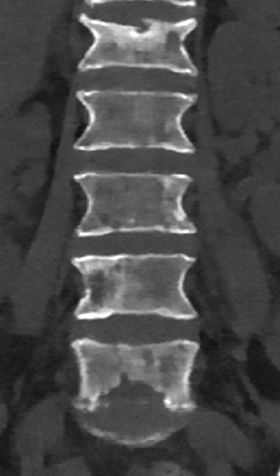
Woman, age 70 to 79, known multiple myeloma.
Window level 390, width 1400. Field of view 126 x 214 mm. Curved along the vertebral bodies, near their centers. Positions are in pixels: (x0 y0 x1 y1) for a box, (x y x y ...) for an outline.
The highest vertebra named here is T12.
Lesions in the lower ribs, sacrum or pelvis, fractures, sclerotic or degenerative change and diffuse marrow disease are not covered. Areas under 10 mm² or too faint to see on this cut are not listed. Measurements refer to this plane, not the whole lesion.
Coronal CT reformat of the spine, monoenergetic 40 keV image; low-dose technique without contrast.
Levels shown: T12 to L5.
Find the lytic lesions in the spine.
[{"label": "lytic lesion", "size": "10 x 6 mm", "location": "(165 32 179 51)"},
{"label": "lytic lesion", "size": "6 x 3 mm", "location": "(99 213 107 223)"},
{"label": "lytic lesion", "size": "14 x 10 mm", "location": "outline (96 273 103 274 105 280 112 286 107 291 108 294 100 301 94 303 91 300 91 287 95 283 93 275)"},
{"label": "lytic lesion", "size": "8 x 2 mm", "location": "(87 363 103 366)"},
{"label": "lytic lesion", "size": "22 x 11 mm", "location": "outline (122 373 124 373 130 381 140 381 150 386 157 392 157 395 131 397 111 393 109 390 121 383 120 376)"},
{"label": "lytic lesion", "size": "10 x 7 mm", "location": "in 2 parts (size of the first), (160 356 178 372) and (143 355 153 364)"}]